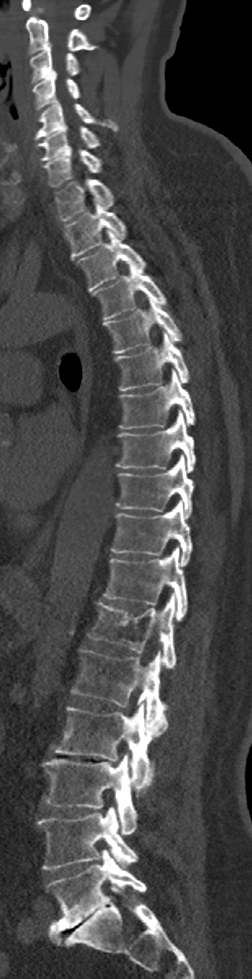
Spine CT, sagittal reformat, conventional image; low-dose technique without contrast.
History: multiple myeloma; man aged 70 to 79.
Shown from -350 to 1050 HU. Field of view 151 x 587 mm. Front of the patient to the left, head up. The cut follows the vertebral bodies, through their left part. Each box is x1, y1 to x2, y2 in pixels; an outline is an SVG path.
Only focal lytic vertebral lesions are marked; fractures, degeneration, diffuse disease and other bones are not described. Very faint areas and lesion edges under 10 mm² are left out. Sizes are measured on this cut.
The image shows C1 to L5.
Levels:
C1: x1=22 y1=0 x2=91 y2=19
C2: x1=25 y1=16 x2=95 y2=52
C3: x1=30 y1=47 x2=78 y2=82
C4: x1=33 y1=72 x2=79 y2=109
C5: x1=35 y1=100 x2=118 y2=139
C6: x1=38 y1=125 x2=99 y2=161
C7: x1=43 y1=149 x2=99 y2=186
T1: x1=54 y1=179 x2=113 y2=221
T2: x1=64 y1=202 x2=125 y2=258
T3: x1=77 y1=231 x2=144 y2=290
T4: x1=93 y1=266 x2=165 y2=319
T5: x1=103 y1=298 x2=182 y2=353
T6: x1=115 y1=333 x2=188 y2=390
T7: x1=119 y1=370 x2=195 y2=428
T8: x1=116 y1=411 x2=195 y2=471
T9: x1=116 y1=455 x2=193 y2=517
T10: x1=111 y1=502 x2=192 y2=565
T11: x1=103 y1=548 x2=187 y2=619
T12: x1=88 y1=594 x2=175 y2=667
L1: x1=72 y1=650 x2=167 y2=734
L2: x1=53 y1=701 x2=152 y2=789
L3: x1=43 y1=755 x2=136 y2=833
L4: x1=38 y1=808 x2=136 y2=868
L5: x1=48 y1=850 x2=146 y2=933
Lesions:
8 mm osteolytic lesion, at x1=72 y1=227 x2=80 y2=239. 22 mm osteolytic lesion, at x1=118 y1=617 x2=149 y2=640. Osteolytic lesion, 6 mm, at x1=90 y1=721 x2=99 y2=728. Osteolytic lesion, 8 mm, at x1=82 y1=774 x2=92 y2=786.
Summary: four osteolytic lesions. Largest: 22 mm.